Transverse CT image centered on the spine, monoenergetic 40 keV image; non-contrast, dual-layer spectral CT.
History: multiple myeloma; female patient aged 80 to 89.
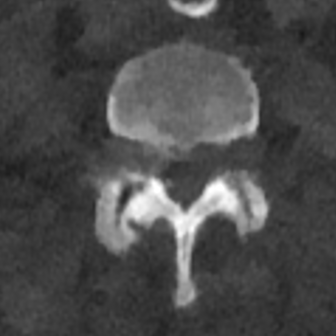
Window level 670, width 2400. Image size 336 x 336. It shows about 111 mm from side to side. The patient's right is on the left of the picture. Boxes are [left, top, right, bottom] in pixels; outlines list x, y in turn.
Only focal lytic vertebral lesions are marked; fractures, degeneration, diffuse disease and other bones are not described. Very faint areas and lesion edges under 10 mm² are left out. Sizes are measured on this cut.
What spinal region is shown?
Region: lumbar spine.
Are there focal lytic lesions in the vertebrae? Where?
No lytic lesion was outlined on this cut.